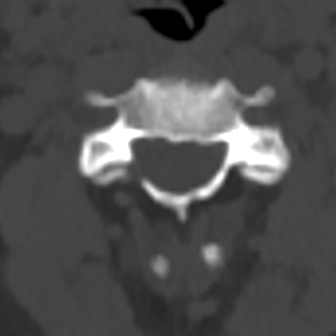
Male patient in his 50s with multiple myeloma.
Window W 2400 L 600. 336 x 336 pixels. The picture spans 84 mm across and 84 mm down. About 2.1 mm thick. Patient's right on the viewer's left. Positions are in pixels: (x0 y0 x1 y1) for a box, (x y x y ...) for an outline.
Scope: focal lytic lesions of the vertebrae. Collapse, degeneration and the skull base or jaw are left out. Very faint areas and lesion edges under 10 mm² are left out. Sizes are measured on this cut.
Transverse CT image centered on the spine, virtual monoenergetic reconstruction at 40 keV; unenhanced low-dose dual-energy scan.
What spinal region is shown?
Cervical spine.
Levels in the slice: C2 and C3.
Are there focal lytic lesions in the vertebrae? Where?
No focal lytic lesion is marked on this image.